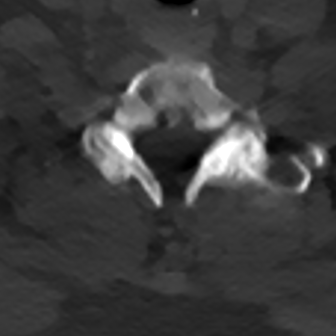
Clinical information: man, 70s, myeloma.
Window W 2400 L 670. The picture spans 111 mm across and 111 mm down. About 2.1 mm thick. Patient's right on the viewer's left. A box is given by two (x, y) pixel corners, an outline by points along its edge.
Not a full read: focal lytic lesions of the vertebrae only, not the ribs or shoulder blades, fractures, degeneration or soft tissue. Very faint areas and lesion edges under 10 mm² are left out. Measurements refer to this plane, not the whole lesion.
Axial CT slice, enlarged on the vertebra, virtual monoenergetic reconstruction at 40 keV; non-contrast, dual-layer spectral CT.
Region: cervical and thoracic spine.
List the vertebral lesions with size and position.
Focal osteolytic lesion, 0.6 x 0.4 cm, at (139, 86)-(152, 103). Focal osteolytic lesion, 0.6 x 0.3 cm, at (157, 113)-(167, 129). Focal osteolytic lesion, 0.6 x 0.4 cm, at (180, 107)-(191, 124).
Total: three focal osteolytic lesions.